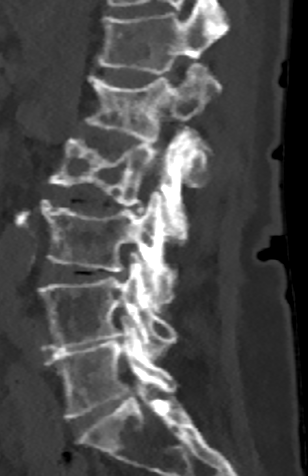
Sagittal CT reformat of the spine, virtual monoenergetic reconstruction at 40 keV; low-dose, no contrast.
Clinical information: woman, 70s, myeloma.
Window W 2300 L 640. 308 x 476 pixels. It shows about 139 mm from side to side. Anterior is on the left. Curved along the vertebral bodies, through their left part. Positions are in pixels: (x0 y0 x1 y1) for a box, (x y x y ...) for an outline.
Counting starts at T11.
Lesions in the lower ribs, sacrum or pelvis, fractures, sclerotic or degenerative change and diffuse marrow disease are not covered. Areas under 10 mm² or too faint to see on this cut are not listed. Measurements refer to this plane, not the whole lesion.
Vertebrae in view: T11 to L5.
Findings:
- Lytic lesion, 6 mm, at (122 31 133 40).
- Lytic lesion, 7 mm, at (100 116 115 123).
- Lytic lesion, 8 mm, at (181 100 197 113).
- Lytic lesion, 14 mm, seen as 2 separate areas, of which the first was measured, (98 164 125 182) and (68 156 88 176).
- Lytic lesion, 31 mm, outline (59 216 64 216 68 221 65 227 68 230 77 229 81 231 87 228 96 234 99 234 109 221 115 220 116 223 112 228 113 237 102 246 92 240 88 249 82 243 70 245 64 242 60 253 56 255 55 252 59 249 61 242 61 227 57 223).
- Lytic lesion, 27 mm, outline (85 288 88 289 89 296 92 299 95 298 95 295 99 295 99 303 94 306 97 312 99 327 94 333 84 335 80 341 68 341 55 317 57 313 55 305 61 296 57 291 53 298 50 294 53 291 61 290 74 299 79 297 81 291).
- Lytic lesion, 6 mm, at (157 325 167 336).